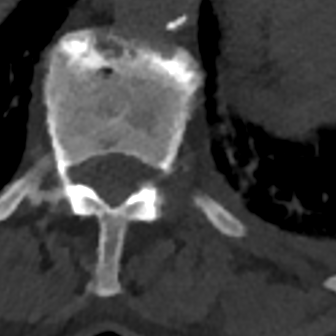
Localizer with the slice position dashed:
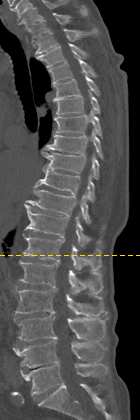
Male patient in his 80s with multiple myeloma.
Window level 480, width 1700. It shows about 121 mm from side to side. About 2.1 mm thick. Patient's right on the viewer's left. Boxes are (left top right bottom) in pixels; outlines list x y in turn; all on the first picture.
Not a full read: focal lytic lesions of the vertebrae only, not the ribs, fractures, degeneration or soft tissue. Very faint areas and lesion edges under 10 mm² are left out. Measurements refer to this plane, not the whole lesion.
Top picture: axial CT of the spine, zoomed in, 40 keV virtual monoenergetic image; low-dose, no contrast.
The slice passes through T12.
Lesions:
No lytic lesion is recorded on this cut.